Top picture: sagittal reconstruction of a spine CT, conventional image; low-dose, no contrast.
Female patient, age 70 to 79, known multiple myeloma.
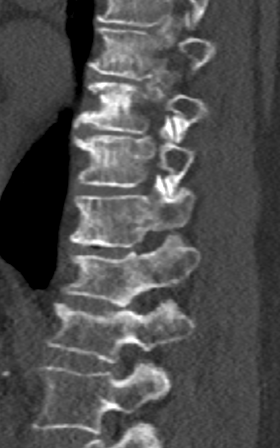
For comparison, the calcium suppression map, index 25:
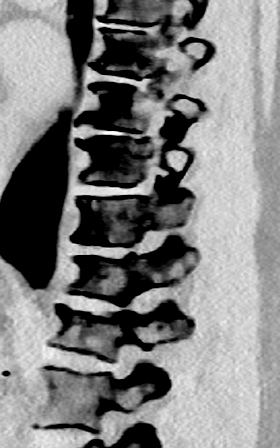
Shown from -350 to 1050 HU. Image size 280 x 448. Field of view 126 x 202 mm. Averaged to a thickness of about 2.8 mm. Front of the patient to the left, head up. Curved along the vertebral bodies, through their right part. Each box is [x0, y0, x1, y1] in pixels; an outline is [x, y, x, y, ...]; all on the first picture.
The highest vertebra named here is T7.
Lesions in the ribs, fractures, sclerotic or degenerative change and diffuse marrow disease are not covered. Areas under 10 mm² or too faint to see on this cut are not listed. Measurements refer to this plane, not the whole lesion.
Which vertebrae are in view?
Vertebrae in view: T7 to L3.
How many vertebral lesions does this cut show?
One focal osteolytic lesion.
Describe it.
- Focal osteolytic lesion, 6 x 3 mm, at [151, 335, 162, 342].